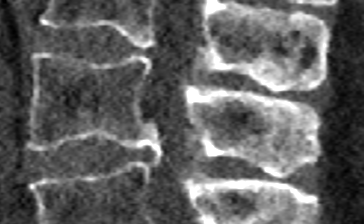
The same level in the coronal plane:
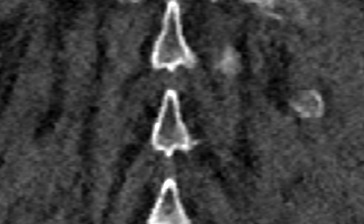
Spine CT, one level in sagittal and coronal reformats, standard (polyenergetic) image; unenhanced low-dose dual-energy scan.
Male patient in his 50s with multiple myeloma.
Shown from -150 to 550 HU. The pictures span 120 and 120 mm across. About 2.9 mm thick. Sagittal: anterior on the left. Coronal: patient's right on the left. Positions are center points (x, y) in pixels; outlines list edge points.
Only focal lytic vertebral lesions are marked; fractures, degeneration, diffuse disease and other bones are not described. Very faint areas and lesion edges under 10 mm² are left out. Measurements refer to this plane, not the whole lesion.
The pictures show the lumbar spine.
The pictures are centered on L3. Also in view: L2 and L4.
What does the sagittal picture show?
- 8 mm focal lytic lesion, outline (228, 107) (239, 114) (245, 114) (245, 124) (239, 129) (229, 127) (231, 115) (225, 113).
- 5 mm focal lytic lesion, at center (138, 180).
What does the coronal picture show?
7 mm focal lytic lesion, at center (169, 118).
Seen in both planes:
Sagittal center (235, 118) matches coronal center (169, 118); AP 7 mm, transverse 4 mm, craniocaudal 7 mm.